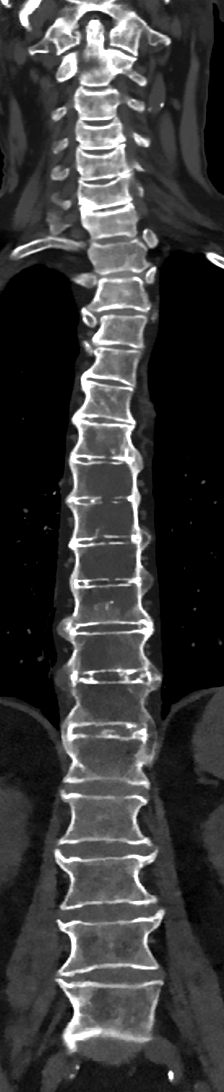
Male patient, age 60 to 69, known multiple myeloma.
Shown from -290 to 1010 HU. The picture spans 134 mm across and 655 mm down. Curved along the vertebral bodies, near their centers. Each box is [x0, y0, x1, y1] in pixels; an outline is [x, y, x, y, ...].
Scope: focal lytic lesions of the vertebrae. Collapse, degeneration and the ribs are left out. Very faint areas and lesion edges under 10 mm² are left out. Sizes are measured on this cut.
Spine CT, coronal reformat, 40 keV virtual monoenergetic image; non-contrast, dual-layer spectral CT.
The image shows C1 to L5.
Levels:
C1: [29, 13, 169, 55]
C2: [57, 20, 145, 86]
C3: [52, 87, 143, 120]
C4: [55, 118, 148, 150]
C5: [52, 143, 148, 180]
C6: [52, 173, 142, 209]
C7: [47, 203, 138, 238]
T1: [87, 239, 148, 274]
T2: [89, 277, 150, 311]
T3: [92, 315, 147, 347]
T4: [82, 348, 140, 384]
T5: [74, 380, 133, 422]
T6: [71, 420, 142, 464]
T7: [68, 460, 142, 536]
T8: [69, 503, 148, 542]
T9: [70, 538, 148, 582]
T10: [63, 581, 152, 627]
T11: [64, 629, 156, 677]
T12: [65, 678, 158, 733]
L1: [63, 734, 152, 786]
L2: [58, 793, 150, 843]
L3: [55, 852, 156, 908]
L4: [58, 912, 163, 975]
L5: [57, 979, 161, 1048]
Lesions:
Osteolytic lesion, 1.2 x 0.8 cm, at [120, 358, 132, 376]. Osteolytic lesion, 4.9 x 2.9 cm, outline [123, 462, 129, 467, 132, 478, 130, 494, 126, 496, 132, 508, 132, 533, 129, 536, 99, 536, 96, 528, 90, 536, 86, 531, 86, 512, 89, 506, 103, 502, 101, 495, 89, 494, 86, 489, 86, 473, 91, 465, 120, 465]. 3.6 x 2.2 cm osteolytic lesion, outline [130, 542, 135, 545, 132, 576, 117, 576, 110, 579, 108, 577, 88, 578, 83, 574, 79, 558, 88, 547]. 3.6 x 2.0 cm osteolytic lesion, outline [132, 584, 135, 585, 137, 602, 121, 617, 120, 610, 112, 600, 104, 601, 101, 598, 99, 602, 97, 601, 92, 606, 88, 604, 86, 606, 83, 604, 80, 606, 85, 589, 130, 586]. Osteolytic lesion, 4.3 x 2.2 cm, in 2 parts (size of the first), outline [120, 634, 127, 635, 130, 641, 132, 634, 142, 635, 136, 647, 136, 657, 140, 666, 122, 667, 117, 662, 115, 666, 109, 668, 81, 670, 81, 647, 84, 646, 86, 636] and [74, 635, 83, 643]. Osteolytic lesion, 4.5 x 2.4 cm, outline [79, 683, 124, 684, 127, 686, 128, 699, 130, 694, 136, 694, 134, 684, 143, 686, 143, 690, 140, 689, 137, 693, 143, 712, 139, 716, 140, 723, 110, 720, 105, 712, 102, 719, 99, 712, 94, 718, 92, 712, 81, 704, 81, 696, 76, 688]. Osteolytic lesion, 4.1 x 2.3 cm, outline [79, 738, 87, 741, 90, 738, 119, 741, 136, 739, 140, 744, 132, 755, 130, 768, 122, 776, 120, 773, 117, 775, 114, 770, 111, 776, 104, 773, 98, 775, 88, 770, 80, 761, 79, 746, 73, 742].
In all, seven osteolytic lesions on this image. Largest: 4.9 x 2.9 cm.